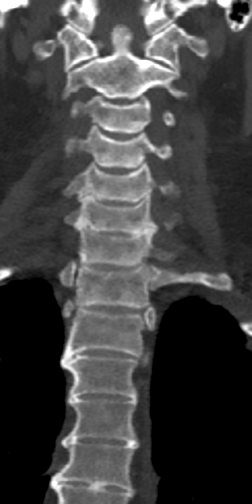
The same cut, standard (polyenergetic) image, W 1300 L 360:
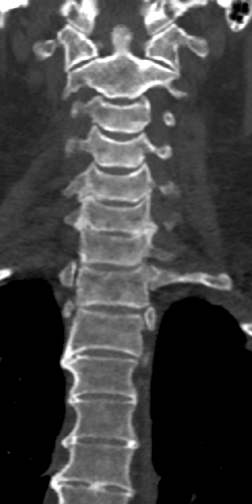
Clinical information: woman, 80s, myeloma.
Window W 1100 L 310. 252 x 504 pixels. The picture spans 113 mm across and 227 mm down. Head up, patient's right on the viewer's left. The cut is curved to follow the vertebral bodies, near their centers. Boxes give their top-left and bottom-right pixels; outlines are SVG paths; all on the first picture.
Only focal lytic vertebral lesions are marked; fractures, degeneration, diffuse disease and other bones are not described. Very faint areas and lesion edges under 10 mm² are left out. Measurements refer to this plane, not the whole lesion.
Top picture: coronal CT reformat of the spine, 80 keV virtual monoenergetic image; unenhanced low-dose dual-energy scan.
The image shows C1 to T6.
Lesions:
No lytic lesion is recorded on this cut.